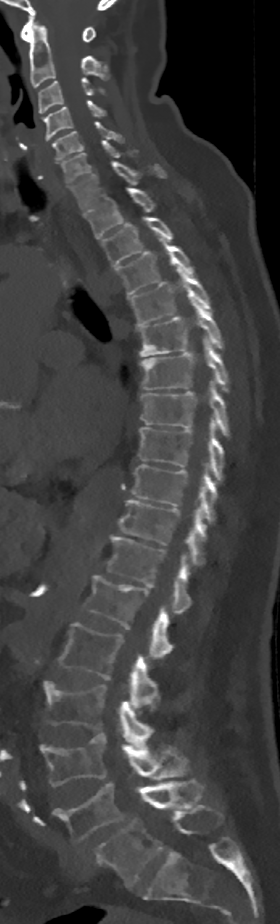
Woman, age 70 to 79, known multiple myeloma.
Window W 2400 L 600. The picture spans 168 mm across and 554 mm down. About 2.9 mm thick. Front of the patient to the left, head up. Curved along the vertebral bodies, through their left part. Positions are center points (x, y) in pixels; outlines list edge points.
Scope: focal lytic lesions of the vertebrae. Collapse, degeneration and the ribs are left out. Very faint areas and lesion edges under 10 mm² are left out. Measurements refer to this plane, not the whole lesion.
Sagittal CT reformat of the spine, monoenergetic 40 keV image; unenhanced low-dose dual-energy scan.
Vertebrae in view: C1 to L5.
Recorded lesions:
12 x 8 mm focal osteolytic lesion, at center (40, 58).
11 x 5 mm focal osteolytic lesion, at center (113, 250).
9 x 6 mm focal osteolytic lesion, at center (131, 275).
12 x 8 mm focal osteolytic lesion, at center (154, 338).
5 x 3 mm focal osteolytic lesion, at center (177, 414).
6 x 5 mm focal osteolytic lesion, at center (162, 440).
15 x 12 mm focal osteolytic lesion, at center (66, 710).
6 x 4 mm focal osteolytic lesion, at center (146, 842).